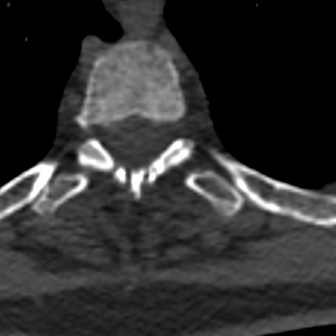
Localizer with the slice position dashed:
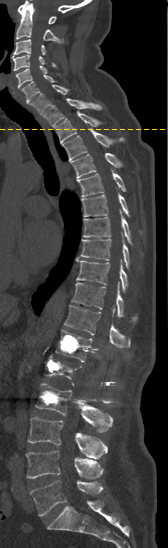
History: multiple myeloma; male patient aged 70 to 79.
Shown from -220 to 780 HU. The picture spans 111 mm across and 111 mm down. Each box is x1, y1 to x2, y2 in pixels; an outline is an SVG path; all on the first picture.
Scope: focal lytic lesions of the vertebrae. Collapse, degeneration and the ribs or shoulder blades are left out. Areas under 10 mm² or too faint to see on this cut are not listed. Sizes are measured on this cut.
First image: spine CT, axial close-up, conventional reconstruction; low-dose technique without contrast.
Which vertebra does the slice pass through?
The slice cuts parts of T2 and T3.
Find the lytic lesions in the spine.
No lytic lesion is recorded on this cut.